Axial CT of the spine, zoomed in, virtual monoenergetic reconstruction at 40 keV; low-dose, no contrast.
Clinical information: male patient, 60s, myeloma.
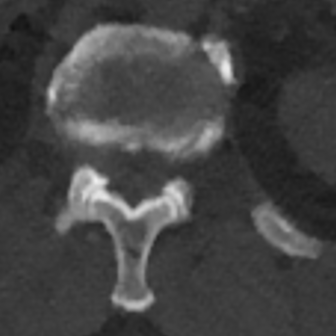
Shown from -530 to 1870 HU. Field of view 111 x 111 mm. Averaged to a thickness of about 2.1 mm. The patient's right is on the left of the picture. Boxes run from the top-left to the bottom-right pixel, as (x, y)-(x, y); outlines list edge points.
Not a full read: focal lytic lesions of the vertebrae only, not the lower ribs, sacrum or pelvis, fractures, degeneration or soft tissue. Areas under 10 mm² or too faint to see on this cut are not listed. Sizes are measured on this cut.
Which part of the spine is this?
Thoracic and lumbar spine.
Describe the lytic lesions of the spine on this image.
No lytic lesion was outlined on this cut.